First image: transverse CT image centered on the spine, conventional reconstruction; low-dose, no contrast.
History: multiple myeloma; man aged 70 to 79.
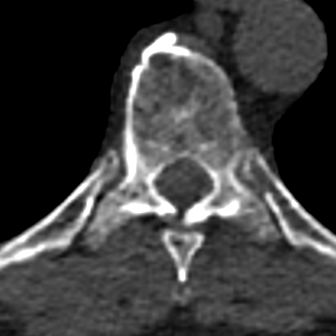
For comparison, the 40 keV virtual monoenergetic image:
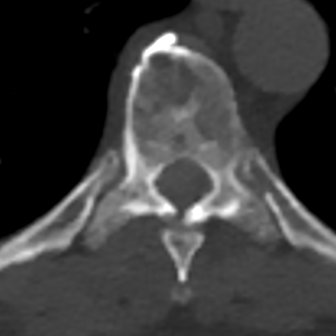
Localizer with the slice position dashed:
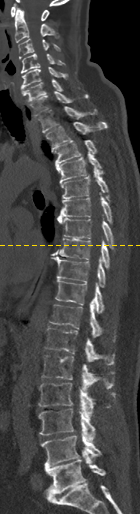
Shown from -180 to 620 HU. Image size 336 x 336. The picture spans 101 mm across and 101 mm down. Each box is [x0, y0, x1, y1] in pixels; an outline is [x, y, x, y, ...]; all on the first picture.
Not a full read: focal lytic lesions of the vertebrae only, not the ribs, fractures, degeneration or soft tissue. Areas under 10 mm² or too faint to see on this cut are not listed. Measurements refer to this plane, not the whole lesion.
Levels in the slice: T7 and T8.
Vertebra: [87, 33, 275, 244].
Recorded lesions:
Focal lytic lesion, 1.7 x 1.2 cm, at [152, 56, 200, 104].
Summary: one focal lytic lesion.